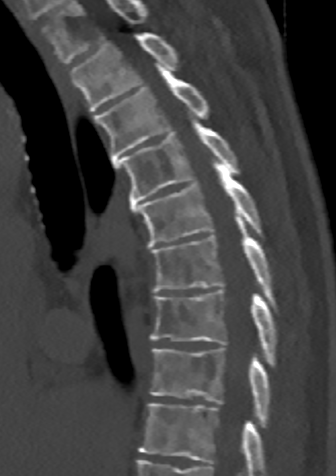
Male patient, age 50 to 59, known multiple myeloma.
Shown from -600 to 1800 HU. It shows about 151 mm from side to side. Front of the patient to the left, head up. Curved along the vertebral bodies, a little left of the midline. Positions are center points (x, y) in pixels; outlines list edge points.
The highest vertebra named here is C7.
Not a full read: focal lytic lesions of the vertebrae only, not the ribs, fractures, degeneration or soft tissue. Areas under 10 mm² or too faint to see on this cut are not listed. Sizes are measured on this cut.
Spine CT, sagittal reformat, virtual monoenergetic reconstruction at 40 keV; low-dose technique without contrast.
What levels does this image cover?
The image shows C7 to T10.
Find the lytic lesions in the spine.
Focal osteolytic lesion, 17 by 11 mm, at center (82, 28).
Focal osteolytic lesion, 6 by 3 mm, at center (132, 15).
Focal osteolytic lesion, 5 by 3 mm, at center (116, 124).
Focal osteolytic lesion, 17 by 11 mm, seen as 2 separate areas, of which the first was measured, center (144, 175) and center (164, 164).
Focal osteolytic lesion, 7 by 5 mm, at center (159, 223).
Focal osteolytic lesion, 9 by 4 mm, seen as 2 separate areas, of which the first was measured, center (165, 263) and center (183, 265).
Focal osteolytic lesion, 7 by 3 mm, at center (202, 263).
Focal osteolytic lesion, 14 by 8 mm, at center (168, 316).
Focal osteolytic lesion, 9 by 4 mm, at center (183, 311).
Focal osteolytic lesion, 10 by 5 mm, seen as 2 separate areas, of which the first was measured, center (209, 367) and center (196, 363).